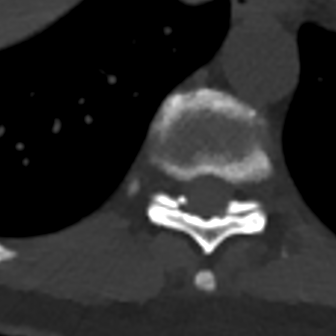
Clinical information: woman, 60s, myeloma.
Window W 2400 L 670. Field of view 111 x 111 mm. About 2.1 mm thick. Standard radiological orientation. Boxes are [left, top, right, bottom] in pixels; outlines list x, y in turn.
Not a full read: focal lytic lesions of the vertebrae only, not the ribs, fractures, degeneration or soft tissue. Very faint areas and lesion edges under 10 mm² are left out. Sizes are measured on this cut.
Axial CT slice, enlarged on the vertebra, 40 keV virtual monoenergetic image; low-dose technique without contrast.
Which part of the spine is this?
Region: thoracic spine.
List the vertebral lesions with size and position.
No lytic lesion is recorded on this cut.